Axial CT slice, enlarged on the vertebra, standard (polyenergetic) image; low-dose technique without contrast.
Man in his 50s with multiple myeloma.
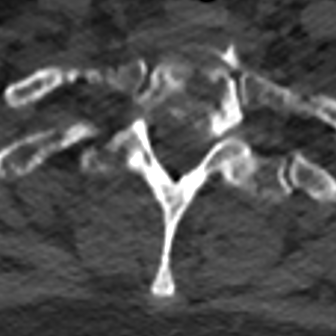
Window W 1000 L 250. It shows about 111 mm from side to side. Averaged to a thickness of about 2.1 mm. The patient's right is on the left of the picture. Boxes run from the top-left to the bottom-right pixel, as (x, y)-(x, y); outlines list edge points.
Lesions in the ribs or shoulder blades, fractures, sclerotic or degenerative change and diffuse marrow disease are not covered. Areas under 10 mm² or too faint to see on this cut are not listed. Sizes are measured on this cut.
Region: thoracic spine.
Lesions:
[{"label": "osteolytic lesion", "size": "14 x 9 mm", "location": "(186, 70)-(223, 106)", "density": "mean about 0 HU"}]